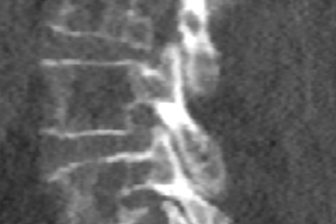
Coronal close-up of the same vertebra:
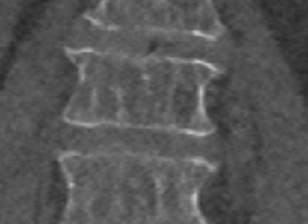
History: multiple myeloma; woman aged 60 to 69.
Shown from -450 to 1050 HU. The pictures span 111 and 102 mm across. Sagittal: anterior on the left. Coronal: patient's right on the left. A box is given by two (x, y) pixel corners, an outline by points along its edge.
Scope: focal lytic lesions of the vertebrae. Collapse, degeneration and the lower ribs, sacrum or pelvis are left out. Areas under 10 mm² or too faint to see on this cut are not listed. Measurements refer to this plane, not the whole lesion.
Spine CT, one level in sagittal and coronal reformats, conventional reconstruction; low-dose, no contrast.
The pictures show the lumbar spine.
Centered on L3. Neighbors in view: L2, L4 and L5.
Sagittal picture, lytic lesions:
Lytic lesion, partly visible, seen as 2 separate areas, (83, 0)-(103, 29) and (139, 0)-(159, 16). Lytic lesion, 2.5 x 2.1 cm, outline (87, 65) (126, 69) (124, 79) (129, 83) (132, 97) (121, 105) (120, 112) (112, 120) (120, 123) (116, 129) (111, 124) (99, 124) (94, 129) (68, 114) (74, 91) (69, 83) (74, 79) (74, 68). Lytic lesion, 2.4 x 1.3 cm, outline (113, 163) (149, 163) (150, 166) (137, 183) (134, 183) (131, 178) (124, 181) (115, 192) (115, 198) (126, 202) (118, 205) (113, 217) (105, 218) (95, 206) (96, 200) (92, 193) (92, 186) (98, 180) (98, 175).
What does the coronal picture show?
Lytic lesion, partly visible, outline (169, 0) (199, 0) (191, 12) (209, 15) (213, 20) (210, 29) (203, 29) (198, 25) (186, 27) (184, 12). 0.5 x 0.4 cm lytic lesion, at (75, 95)-(87, 107). 2.2 x 1.5 cm lytic lesion, seen as 2 separate areas, of which the first was measured, (151, 63)-(196, 123) and (117, 67)-(150, 112). 1.8 x 1.0 cm lytic lesion, seen as 2 separate areas, of which the first was measured, (123, 163)-(154, 214) and (161, 184)-(178, 209).